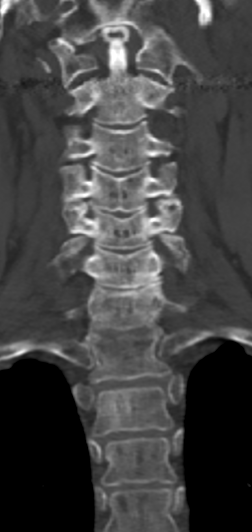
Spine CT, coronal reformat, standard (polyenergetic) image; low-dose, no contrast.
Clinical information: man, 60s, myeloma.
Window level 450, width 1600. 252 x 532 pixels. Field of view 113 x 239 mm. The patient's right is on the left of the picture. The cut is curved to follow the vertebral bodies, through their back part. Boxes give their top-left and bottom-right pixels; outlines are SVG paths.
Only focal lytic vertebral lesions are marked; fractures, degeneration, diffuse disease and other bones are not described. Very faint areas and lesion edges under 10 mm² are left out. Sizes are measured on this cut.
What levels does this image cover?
The image shows C1 to T4.
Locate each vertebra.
C1: x1=42 y1=30 x2=189 y2=86; C2: x1=64 y1=27 x2=181 y2=123; C3: x1=62 y1=120 x2=176 y2=171; C4: x1=60 y1=163 x2=176 y2=212; C5: x1=62 y1=198 x2=182 y2=249; C6: x1=49 y1=234 x2=191 y2=288; C7: x1=67 y1=278 x2=187 y2=330; T1: x1=87 y1=327 x2=169 y2=382; T2: x1=92 y1=386 x2=173 y2=436; T3: x1=101 y1=438 x2=176 y2=485; T4: x1=103 y1=489 x2=178 y2=531
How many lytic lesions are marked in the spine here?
Seven focal lytic lesions.
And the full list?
- 8 x 4 mm focal lytic lesion, at x1=127 y1=175 x2=142 y2=186.
- 13 x 7 mm focal lytic lesion, at x1=97 y1=339 x2=124 y2=354.
- 7 x 4 mm focal lytic lesion, at x1=135 y1=341 x2=150 y2=349.
- 6 x 3 mm focal lytic lesion, at x1=149 y1=391 x2=161 y2=398.
- 9 x 3 mm focal lytic lesion, at x1=136 y1=444 x2=143 y2=463.
- 5 x 3 mm focal lytic lesion, at x1=164 y1=468 x2=171 y2=478.
- 8 x 4 mm focal lytic lesion, at x1=117 y1=496 x2=126 y2=511.